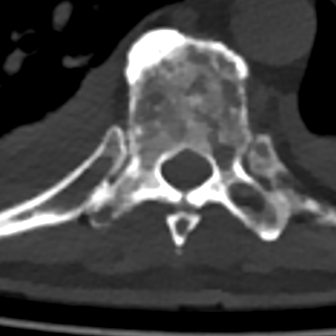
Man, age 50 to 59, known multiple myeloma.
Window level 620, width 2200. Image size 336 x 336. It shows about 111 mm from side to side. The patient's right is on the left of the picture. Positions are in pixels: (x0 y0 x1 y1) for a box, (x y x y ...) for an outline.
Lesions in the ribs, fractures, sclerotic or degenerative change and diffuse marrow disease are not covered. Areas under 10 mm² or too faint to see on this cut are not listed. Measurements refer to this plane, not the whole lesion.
Spine CT, axial close-up, 40 keV virtual monoenergetic image; low-dose, no contrast.
Region: thoracic spine.
The vertebra's cross-section is at (92 30 287 240).
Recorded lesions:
Focal osteolytic lesion, 17 x 7 mm, in 3 parts (size of the first), outline (208 120 218 122 218 143 232 146 235 150 226 167 222 167 213 155 213 144 210 140 212 128), (223 79 240 106) and (144 87 163 104).
In all, one focal osteolytic lesion on this image.